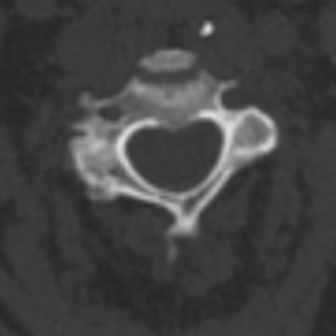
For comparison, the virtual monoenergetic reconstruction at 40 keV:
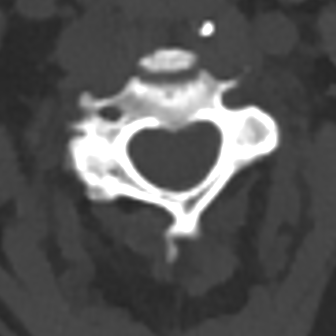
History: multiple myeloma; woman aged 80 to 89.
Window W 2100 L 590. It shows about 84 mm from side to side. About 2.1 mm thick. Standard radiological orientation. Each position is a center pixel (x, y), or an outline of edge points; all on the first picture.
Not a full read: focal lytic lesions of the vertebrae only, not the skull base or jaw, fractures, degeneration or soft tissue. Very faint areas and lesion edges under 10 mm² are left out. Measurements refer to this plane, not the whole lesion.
Top picture: axial CT of the spine, zoomed in, standard (polyenergetic) image; unenhanced low-dose dual-energy scan.
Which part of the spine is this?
The slice lies in the cervical spine.
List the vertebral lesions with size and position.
No lytic lesion was outlined on this cut.